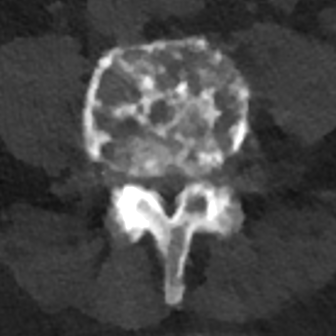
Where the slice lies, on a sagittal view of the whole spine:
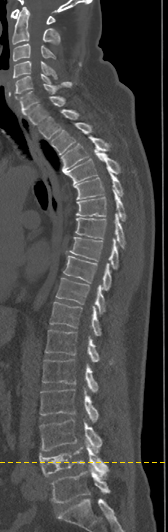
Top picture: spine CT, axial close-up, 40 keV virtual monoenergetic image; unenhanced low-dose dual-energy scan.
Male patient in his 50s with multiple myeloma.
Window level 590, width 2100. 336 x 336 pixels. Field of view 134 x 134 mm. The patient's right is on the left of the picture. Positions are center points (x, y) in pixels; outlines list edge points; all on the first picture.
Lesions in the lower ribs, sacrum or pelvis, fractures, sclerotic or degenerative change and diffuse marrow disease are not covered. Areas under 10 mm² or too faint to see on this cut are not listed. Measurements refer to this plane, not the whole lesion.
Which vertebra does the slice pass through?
Level: L4.
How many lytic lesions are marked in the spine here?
Four lytic lesions.
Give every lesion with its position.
- 20 by 9 mm lytic lesion, in 3 parts (size of the first), outline (95, 111) (108, 116) (112, 124) (131, 118) (137, 123) (140, 131) (137, 134) (130, 134) (126, 137) (114, 137) (110, 132) (100, 129) (95, 117), center (168, 138) and center (107, 151).
- 18 by 14 mm lytic lesion, in 2 parts (size of the first), outline (108, 69) (113, 70) (115, 74) (132, 84) (140, 92) (140, 96) (133, 98) (127, 91) (125, 93) (128, 97) (127, 100) (118, 100) (112, 105) (105, 105) (97, 97) (97, 90) (102, 75) and outline (185, 48) (193, 56) (186, 67) (182, 67) (177, 72) (178, 80) (175, 80) (168, 70) (168, 65) (176, 60) (183, 62) (185, 60) (183, 54).
- 8 by 5 mm lytic lesion, at center (196, 204).
- 23 by 9 mm lytic lesion, outline (217, 94) (228, 100) (226, 107) (235, 116) (235, 121) (226, 131) (230, 138) (230, 143) (225, 151) (222, 151) (214, 135) (214, 124) (219, 121) (223, 112) (214, 99).